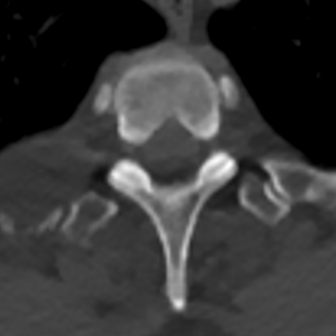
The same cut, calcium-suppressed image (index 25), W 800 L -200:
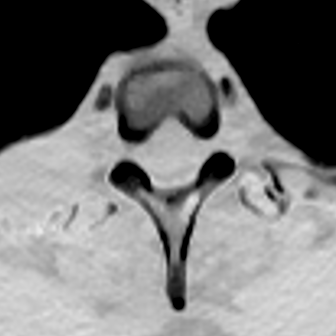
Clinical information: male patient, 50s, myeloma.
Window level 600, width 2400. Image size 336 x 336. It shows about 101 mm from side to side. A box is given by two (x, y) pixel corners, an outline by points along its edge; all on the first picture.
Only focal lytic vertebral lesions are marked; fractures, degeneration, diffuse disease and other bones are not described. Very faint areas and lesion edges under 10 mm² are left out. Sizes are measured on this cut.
Top picture: axial CT of the spine, zoomed in, virtual monoenergetic reconstruction at 40 keV; unenhanced low-dose dual-energy scan.
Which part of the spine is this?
The slice lies in the thoracic spine.
The vertebra's cross-section is at (108, 62)-(234, 308).
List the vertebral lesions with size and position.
No focal lytic lesion is marked on this image.